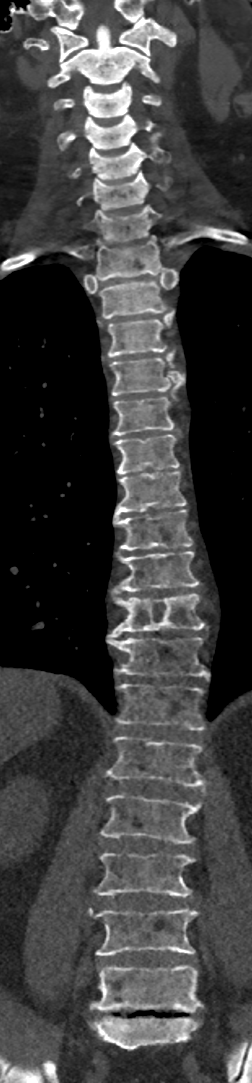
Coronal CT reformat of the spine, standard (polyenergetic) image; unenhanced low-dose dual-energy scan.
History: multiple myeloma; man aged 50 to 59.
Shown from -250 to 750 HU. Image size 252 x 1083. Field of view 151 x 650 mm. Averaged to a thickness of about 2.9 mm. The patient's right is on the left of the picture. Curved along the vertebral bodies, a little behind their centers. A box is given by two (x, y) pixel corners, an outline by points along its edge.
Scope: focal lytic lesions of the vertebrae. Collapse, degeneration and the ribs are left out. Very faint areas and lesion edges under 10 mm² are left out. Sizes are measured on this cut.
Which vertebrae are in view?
Levels shown: C1 to L5.
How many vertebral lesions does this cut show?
19 focal osteolytic lesions.
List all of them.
11 x 5 mm focal osteolytic lesion, at (100, 250)-(108, 268).
7 x 5 mm focal osteolytic lesion, at (134, 259)-(144, 269).
6 x 3 mm focal osteolytic lesion, at (116, 367)-(124, 372).
8 x 5 mm focal osteolytic lesion, at (155, 413)-(164, 424).
9 x 3 mm focal osteolytic lesion, at (131, 518)-(144, 522).
11 x 6 mm focal osteolytic lesion, at (158, 527)-(170, 541).
8 x 5 mm focal osteolytic lesion, at (136, 570)-(144, 581).
13 x 10 mm focal osteolytic lesion, in 3 parts (size of the first), (170, 607)-(190, 624), (153, 602)-(164, 621) and (136, 609)-(149, 624).
13 x 10 mm focal osteolytic lesion, at (157, 645)-(177, 661).
7 x 6 mm focal osteolytic lesion, at (181, 663)-(190, 673).
6 x 4 mm focal osteolytic lesion, at (130, 687)-(138, 693).
6 x 5 mm focal osteolytic lesion, at (155, 690)-(165, 698).
10 x 7 mm focal osteolytic lesion, at (168, 701)-(180, 716).
5 x 4 mm focal osteolytic lesion, at (184, 690)-(191, 696).
8 x 6 mm focal osteolytic lesion, at (132, 817)-(141, 828).
5 x 3 mm focal osteolytic lesion, at (173, 811)-(180, 815).
15 x 13 mm focal osteolytic lesion, outline (122, 855) (126, 855) (129, 858) (129, 861) (128, 864) (122, 868) (123, 874) (121, 877) (119, 877) (109, 869) (109, 862) (107, 858).
14 x 9 mm focal osteolytic lesion, at (153, 917)-(174, 933).
7 x 6 mm focal osteolytic lesion, at (111, 981)-(121, 990).